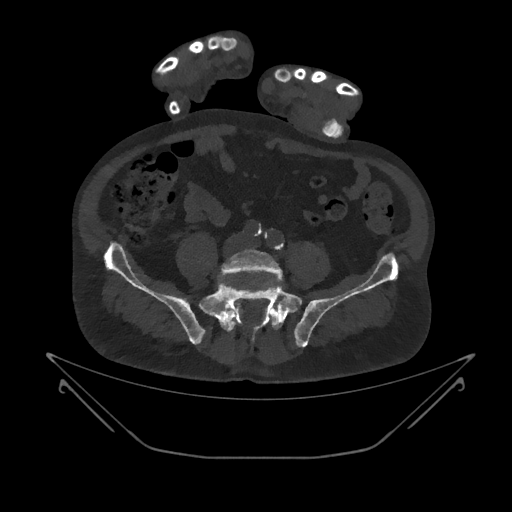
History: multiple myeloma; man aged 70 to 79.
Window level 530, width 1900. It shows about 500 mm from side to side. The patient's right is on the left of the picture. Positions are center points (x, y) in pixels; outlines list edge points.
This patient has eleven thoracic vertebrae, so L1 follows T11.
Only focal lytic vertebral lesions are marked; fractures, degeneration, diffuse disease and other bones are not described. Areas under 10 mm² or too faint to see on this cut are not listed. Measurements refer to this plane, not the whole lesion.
Axial CT slice of the trunk, 40 keV virtual monoenergetic image; low-dose technique without contrast.
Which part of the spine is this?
Lumbar spine.
This is L5.
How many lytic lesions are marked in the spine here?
No focal lytic lesion is marked on this image.